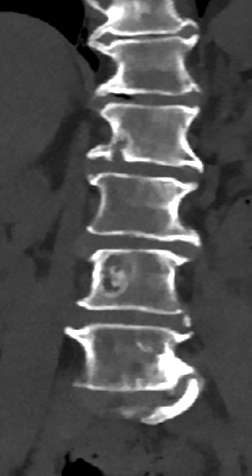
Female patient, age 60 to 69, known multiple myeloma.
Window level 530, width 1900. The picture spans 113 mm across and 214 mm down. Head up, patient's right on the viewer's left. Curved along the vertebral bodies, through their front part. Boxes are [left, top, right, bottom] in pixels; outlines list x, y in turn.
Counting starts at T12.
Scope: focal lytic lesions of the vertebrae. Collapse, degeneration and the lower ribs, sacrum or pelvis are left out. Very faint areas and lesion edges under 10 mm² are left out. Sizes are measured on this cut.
Spine CT, coronal reformat, monoenergetic 40 keV image; low-dose technique without contrast.
Vertebrae in view: T12 to L5.
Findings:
- Focal osteolytic lesion, partly visible, at [97, 0, 111, 8].
- Focal osteolytic lesion, 17 x 8 mm, outline [111, 255, 120, 257, 121, 261, 118, 264, 118, 270, 115, 265, 111, 265, 107, 270, 110, 284, 117, 289, 106, 291, 103, 285, 106, 277, 105, 262].
- Focal osteolytic lesion, 10 x 6 mm, at [97, 333, 113, 347].
- Focal osteolytic lesion, 8 x 5 mm, at [132, 361, 148, 371].